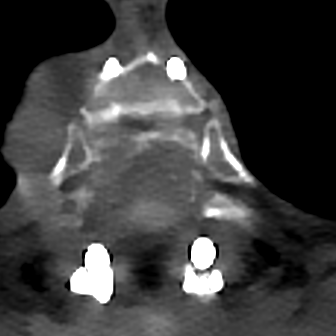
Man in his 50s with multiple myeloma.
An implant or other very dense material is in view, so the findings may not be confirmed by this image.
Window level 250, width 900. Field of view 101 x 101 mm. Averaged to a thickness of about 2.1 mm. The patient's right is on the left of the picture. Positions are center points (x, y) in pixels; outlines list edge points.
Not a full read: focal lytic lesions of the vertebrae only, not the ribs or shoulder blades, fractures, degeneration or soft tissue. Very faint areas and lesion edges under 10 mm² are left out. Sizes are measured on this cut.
Axial CT of the spine, zoomed in, virtual monoenergetic reconstruction at 40 keV; low-dose, no contrast.
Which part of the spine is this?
Thoracic spine.
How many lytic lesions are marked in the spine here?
One focal osteolytic lesion.
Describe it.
Focal osteolytic lesion, 8 mm, at center (147, 73).